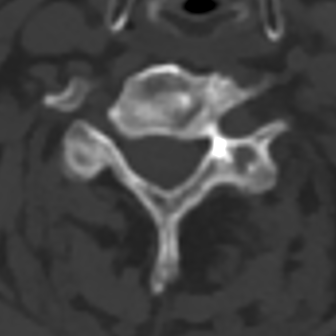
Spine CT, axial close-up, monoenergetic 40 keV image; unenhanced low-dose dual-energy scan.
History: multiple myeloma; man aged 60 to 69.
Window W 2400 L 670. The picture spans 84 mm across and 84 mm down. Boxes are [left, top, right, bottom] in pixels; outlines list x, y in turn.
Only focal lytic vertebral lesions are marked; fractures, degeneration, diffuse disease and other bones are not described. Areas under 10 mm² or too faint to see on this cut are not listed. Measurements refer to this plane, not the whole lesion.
The slice lies in the cervical spine.
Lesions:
| Label | Size on this cut | Position |
|---|---|---|
| focal osteolytic lesion | 5 x 3 mm | [147, 81, 165, 94] |
| focal osteolytic lesion | 5 x 4 mm | [237, 147, 251, 168] |